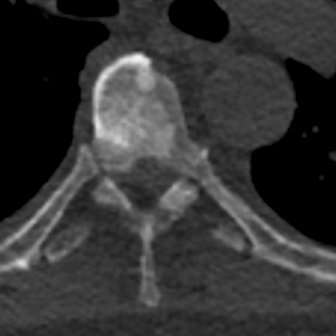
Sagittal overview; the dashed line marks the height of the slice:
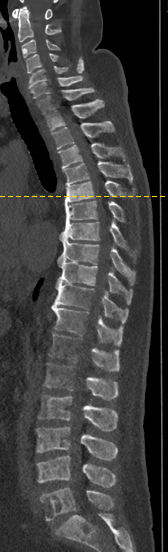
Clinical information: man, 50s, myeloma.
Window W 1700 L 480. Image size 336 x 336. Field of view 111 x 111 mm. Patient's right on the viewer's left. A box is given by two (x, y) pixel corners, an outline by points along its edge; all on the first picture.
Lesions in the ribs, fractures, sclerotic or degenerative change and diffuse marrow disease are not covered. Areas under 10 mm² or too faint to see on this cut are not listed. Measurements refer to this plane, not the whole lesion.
First image: spine CT, axial close-up, conventional image; non-contrast, dual-layer spectral CT.
The slice cuts parts of T5 and T6.
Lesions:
No lytic lesion is recorded on this cut.